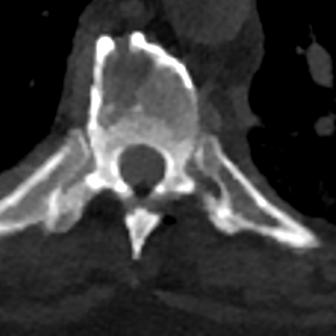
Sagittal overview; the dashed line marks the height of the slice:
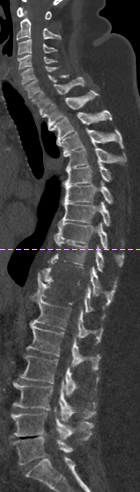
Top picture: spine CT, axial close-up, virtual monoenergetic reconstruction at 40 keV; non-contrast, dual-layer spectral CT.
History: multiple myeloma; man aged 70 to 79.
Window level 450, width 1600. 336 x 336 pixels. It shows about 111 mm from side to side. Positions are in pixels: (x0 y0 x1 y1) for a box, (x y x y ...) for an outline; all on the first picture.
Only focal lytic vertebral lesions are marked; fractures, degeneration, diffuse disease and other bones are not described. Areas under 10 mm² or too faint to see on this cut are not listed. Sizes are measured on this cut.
Levels in the slice: T8 and T9.
Vertebra: (46 34 235 232).
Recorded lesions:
21 mm osteolytic lesion, outline (120 43 128 47 130 57 134 55 139 57 142 53 152 63 151 72 140 80 137 88 132 92 134 103 129 106 126 106 122 100 109 100 107 103 103 101 103 97 108 92 124 96 129 89 129 83 121 78 103 77 106 59 113 61 117 59 117 46).